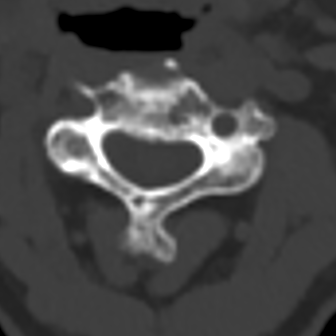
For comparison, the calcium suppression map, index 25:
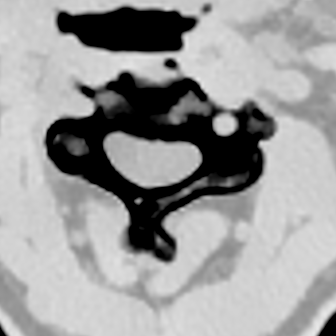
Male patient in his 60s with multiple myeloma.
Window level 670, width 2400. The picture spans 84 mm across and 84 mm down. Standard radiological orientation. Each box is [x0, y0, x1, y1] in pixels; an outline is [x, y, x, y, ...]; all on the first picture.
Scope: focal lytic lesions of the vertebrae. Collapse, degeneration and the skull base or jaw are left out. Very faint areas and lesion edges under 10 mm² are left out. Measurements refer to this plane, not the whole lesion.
First image: spine CT, axial close-up, monoenergetic 40 keV image; unenhanced low-dose dual-energy scan.
The slice lies in the cervical spine.
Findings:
10 x 6 mm lytic lesion, outline [189, 94, 195, 95, 209, 111, 183, 112, 179, 122, 173, 123, 169, 114].
Summary: one lytic lesion.